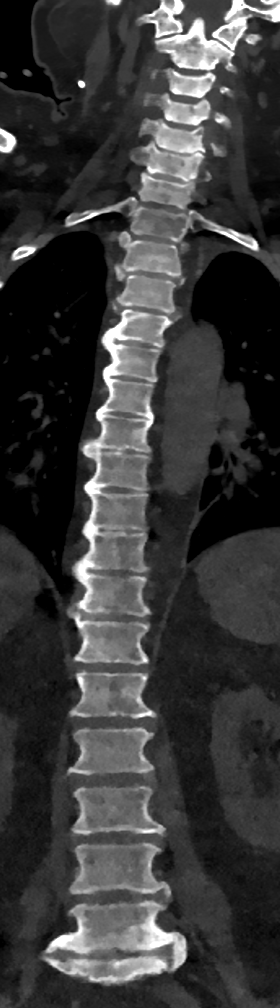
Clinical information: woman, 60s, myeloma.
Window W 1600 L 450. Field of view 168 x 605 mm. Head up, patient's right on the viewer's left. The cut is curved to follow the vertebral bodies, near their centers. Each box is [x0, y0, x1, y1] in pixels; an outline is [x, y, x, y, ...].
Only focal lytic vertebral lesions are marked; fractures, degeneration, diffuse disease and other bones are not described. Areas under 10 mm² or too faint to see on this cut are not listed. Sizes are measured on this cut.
Spine CT, coronal reformat, virtual monoenergetic reconstruction at 40 keV; unenhanced low-dose dual-energy scan.
Vertebrae in view: C1 to L5.
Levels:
C1: [140, 6, 260, 49]; C2: [155, 19, 234, 72]; C3: [152, 69, 231, 97]; C4: [145, 94, 228, 124]; C5: [139, 120, 224, 155]; C6: [130, 142, 211, 181]; C7: [137, 174, 196, 208]; T1: [130, 206, 188, 241]; T2: [122, 241, 181, 276]; T3: [117, 276, 175, 312]; T4: [103, 310, 170, 347]; T5: [104, 343, 159, 381]; T6: [97, 377, 152, 419]; T7: [83, 414, 152, 451]; T8: [83, 451, 149, 488]; T9: [85, 489, 147, 529]; T10: [75, 530, 147, 571]; T11: [76, 570, 149, 615]; T12: [74, 615, 149, 663]; L1: [70, 673, 155, 716]; L2: [69, 728, 152, 773]; L3: [72, 787, 164, 833]; L4: [70, 844, 169, 893]; L5: [50, 902, 180, 953]
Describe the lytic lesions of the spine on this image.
[{"label": "lytic lesion", "size": "13 x 11 mm", "location": "[166, 217, 185, 235]"},
{"label": "lytic lesion", "size": "4 x 3 mm", "location": "[96, 536, 101, 541]"},
{"label": "lytic lesion", "size": "8 x 6 mm", "location": "[129, 648, 139, 659]"},
{"label": "lytic lesion", "size": "7 x 6 mm", "location": "[109, 682, 118, 691]"},
{"label": "lytic lesion", "size": "6 x 4 mm", "location": "[87, 856, 94, 863]"}]